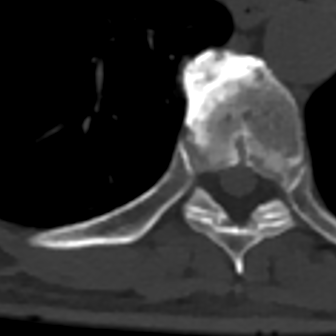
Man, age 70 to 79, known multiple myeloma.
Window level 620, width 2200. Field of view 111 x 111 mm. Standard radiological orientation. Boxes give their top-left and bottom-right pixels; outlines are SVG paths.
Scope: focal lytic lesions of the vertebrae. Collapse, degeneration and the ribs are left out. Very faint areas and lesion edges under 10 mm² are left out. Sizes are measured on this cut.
Axial CT slice, enlarged on the vertebra, monoenergetic 40 keV image; low-dose, no contrast.
The slice lies in the thoracic spine.
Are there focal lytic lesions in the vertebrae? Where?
No lytic lesion was outlined on this cut.